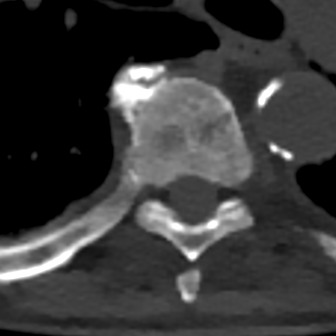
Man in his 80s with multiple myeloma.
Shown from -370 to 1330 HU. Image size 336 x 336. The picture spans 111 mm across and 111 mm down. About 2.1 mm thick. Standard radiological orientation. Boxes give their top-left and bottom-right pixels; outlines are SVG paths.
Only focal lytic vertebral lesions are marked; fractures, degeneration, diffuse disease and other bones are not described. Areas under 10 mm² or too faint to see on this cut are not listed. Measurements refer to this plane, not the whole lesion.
Axial CT of the spine, zoomed in, monoenergetic 40 keV image; non-contrast, dual-layer spectral CT.
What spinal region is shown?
Region: thoracic spine.
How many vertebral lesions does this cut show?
One focal osteolytic lesion.
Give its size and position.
0.7 x 0.4 cm focal osteolytic lesion, at x1=200 y1=122 x2=216 y2=139.